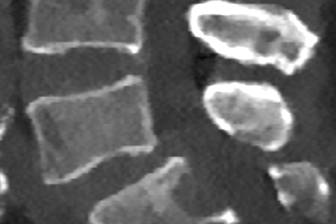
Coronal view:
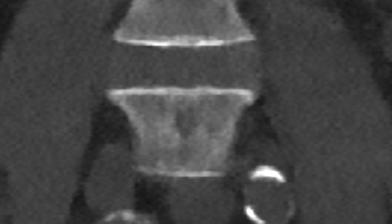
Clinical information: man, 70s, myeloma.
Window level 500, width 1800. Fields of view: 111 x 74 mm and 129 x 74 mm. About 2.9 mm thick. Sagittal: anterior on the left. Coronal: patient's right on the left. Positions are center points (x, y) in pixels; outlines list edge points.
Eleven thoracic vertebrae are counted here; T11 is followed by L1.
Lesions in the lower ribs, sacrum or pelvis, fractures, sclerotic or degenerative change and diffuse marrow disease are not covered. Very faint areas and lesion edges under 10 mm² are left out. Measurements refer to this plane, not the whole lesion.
Spine CT, one level in sagittal and coronal reformats, virtual monoenergetic reconstruction at 40 keV; non-contrast, dual-layer spectral CT.
Region: lumbar spine.
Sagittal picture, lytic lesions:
- Focal osteolytic lesion, 14 x 6 mm, at center (53, 129).
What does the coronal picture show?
- Focal osteolytic lesion, 10 x 7 mm, at center (185, 122).
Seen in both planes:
The lesion at center (53, 129) (sagittal) is the one at center (185, 122) (coronal): 7 mm front to back, 7 mm side to side, 13 mm tall.